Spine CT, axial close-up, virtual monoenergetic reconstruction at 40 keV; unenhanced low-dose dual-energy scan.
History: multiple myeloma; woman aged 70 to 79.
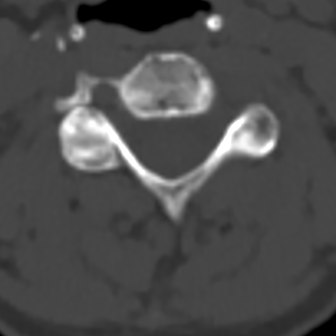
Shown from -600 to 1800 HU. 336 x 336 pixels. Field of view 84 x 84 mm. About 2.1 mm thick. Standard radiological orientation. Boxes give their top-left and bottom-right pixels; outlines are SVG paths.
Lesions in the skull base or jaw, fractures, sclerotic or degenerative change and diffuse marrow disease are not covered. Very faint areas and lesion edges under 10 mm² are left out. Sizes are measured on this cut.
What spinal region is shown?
Region: cervical spine.
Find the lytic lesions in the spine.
No lytic lesion was outlined on this cut.